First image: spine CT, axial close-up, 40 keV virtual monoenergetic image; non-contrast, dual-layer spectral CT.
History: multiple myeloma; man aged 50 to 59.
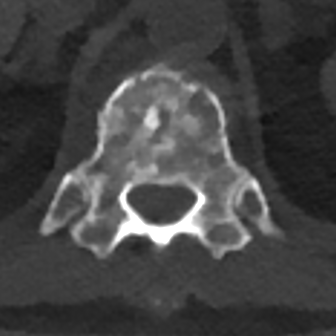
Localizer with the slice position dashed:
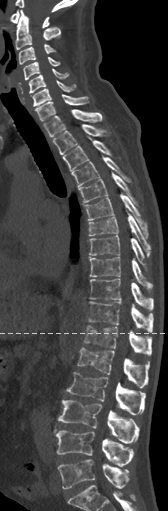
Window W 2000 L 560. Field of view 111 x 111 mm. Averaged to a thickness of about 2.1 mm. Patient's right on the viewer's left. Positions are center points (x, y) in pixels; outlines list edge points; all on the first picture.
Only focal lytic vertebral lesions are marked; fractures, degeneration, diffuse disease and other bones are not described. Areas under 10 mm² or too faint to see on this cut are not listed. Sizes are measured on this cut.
The slice passes through T12.
Spine lesions on this image:
[{"label": "lytic lesion", "size": "2.0 x 1.4 cm", "location": "seen as 3 separate areas, of which the first was measured, center (108, 160), center (131, 115) and center (107, 201)"},
{"label": "lytic lesion", "size": "2.7 x 1.5 cm", "location": "outline (200, 89) (203, 90) (206, 101) (216, 108) (218, 125) (207, 140) (202, 140) (196, 145) (208, 155) (223, 153) (223, 162) (217, 168) (213, 168) (205, 157) (183, 160) (178, 152) (178, 143) (183, 135) (190, 135) (194, 138) (201, 136) (204, 119) (199, 114) (190, 113) (187, 107) (188, 100)"}]